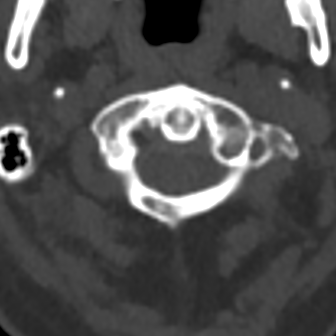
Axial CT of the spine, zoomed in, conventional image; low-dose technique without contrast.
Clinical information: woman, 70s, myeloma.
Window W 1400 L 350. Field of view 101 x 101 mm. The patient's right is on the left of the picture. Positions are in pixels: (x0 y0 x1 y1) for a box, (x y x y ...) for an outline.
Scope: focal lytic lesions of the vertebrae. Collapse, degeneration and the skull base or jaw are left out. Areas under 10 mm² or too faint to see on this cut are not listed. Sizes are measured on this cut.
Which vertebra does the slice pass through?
The slice cuts parts of C1 and C2.
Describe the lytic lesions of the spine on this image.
No lytic lesion was outlined on this cut.